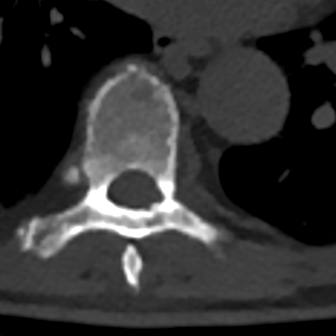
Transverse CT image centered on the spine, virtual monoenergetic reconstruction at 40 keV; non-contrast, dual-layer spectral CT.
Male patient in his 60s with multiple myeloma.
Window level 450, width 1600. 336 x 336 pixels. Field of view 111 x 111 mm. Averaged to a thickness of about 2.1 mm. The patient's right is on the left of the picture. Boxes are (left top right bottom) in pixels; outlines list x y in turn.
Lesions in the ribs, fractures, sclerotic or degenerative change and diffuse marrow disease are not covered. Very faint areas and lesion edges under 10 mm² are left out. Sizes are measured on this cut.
Thoracic spine.
Vertebra: (26 67 218 254).
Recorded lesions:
8 mm focal lytic lesion, at (130 85 152 101).
Total: one focal lytic lesion.